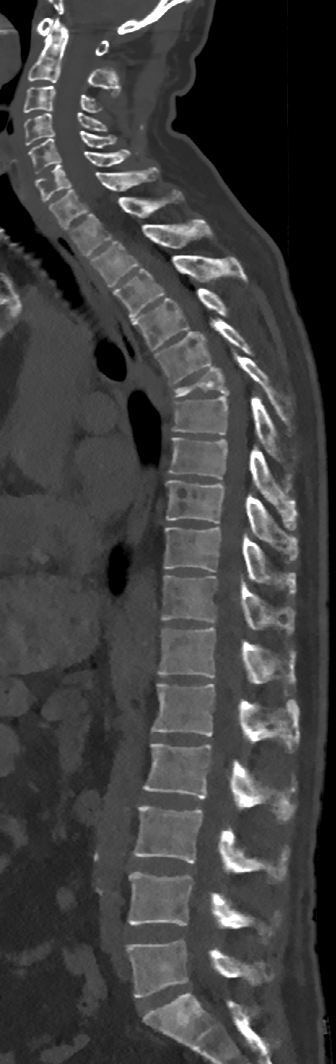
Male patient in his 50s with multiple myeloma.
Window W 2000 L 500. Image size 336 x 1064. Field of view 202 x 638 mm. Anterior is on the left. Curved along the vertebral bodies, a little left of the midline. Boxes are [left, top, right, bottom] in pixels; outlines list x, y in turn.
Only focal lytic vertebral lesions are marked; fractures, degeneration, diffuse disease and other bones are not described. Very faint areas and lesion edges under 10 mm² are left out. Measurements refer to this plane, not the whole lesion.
Sagittal CT reformat of the spine, virtual monoenergetic reconstruction at 40 keV; non-contrast, dual-layer spectral CT.
Vertebrae in view: C1 to L5.
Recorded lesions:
| Label | Size on this cut | Position |
|---|---|---|
| osteolytic lesion | 12 x 5 mm | [28, 89, 38, 107] |
| osteolytic lesion | 12 x 5 mm | [28, 119, 36, 138] |
| osteolytic lesion | 17 x 7 mm | [36, 145, 48, 170] |
| osteolytic lesion | 11 x 9 mm | [40, 174, 54, 191] |
| osteolytic lesion | 6 x 4 mm | [60, 211, 67, 217] |
| osteolytic lesion | 9 x 6 mm | [120, 286, 132, 298] |
| osteolytic lesion | 5 x 4 mm | [138, 274, 146, 280] |
| osteolytic lesion | 12 x 6 mm | [149, 326, 160, 344] |
| osteolytic lesion | 6 x 5 mm | [166, 303, 173, 310] |
| osteolytic lesion | 8 x 5 mm | [178, 348, 185, 360] |
| osteolytic lesion | 6 x 4 mm | [189, 339, 196, 346] |
| osteolytic lesion | 7 x 6 mm | [177, 488, 186, 497] |
| osteolytic lesion | 7 x 5 mm | [178, 502, 186, 513] |
| osteolytic lesion | 6 x 3 mm | [191, 489, 196, 497] |
| osteolytic lesion | 8 x 6 mm | [170, 543, 180, 553] |
| osteolytic lesion | 12 x 10 mm | [166, 588, 183, 605] |
| osteolytic lesion | 5 x 3 mm | [175, 908, 181, 913] |